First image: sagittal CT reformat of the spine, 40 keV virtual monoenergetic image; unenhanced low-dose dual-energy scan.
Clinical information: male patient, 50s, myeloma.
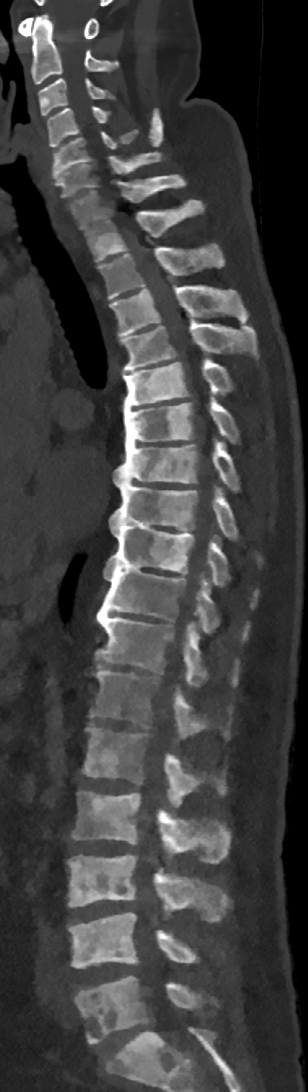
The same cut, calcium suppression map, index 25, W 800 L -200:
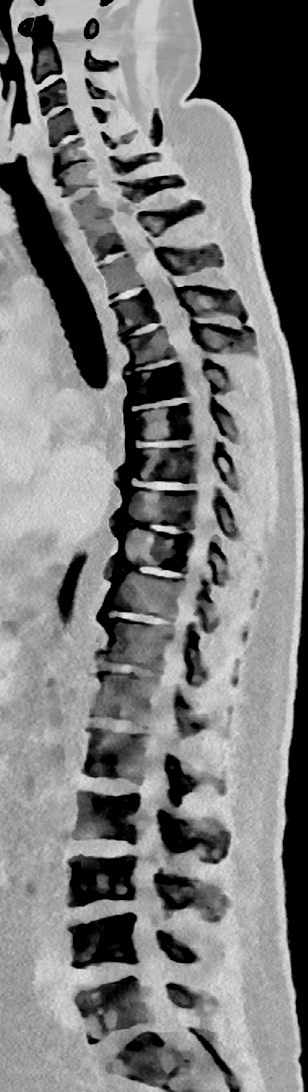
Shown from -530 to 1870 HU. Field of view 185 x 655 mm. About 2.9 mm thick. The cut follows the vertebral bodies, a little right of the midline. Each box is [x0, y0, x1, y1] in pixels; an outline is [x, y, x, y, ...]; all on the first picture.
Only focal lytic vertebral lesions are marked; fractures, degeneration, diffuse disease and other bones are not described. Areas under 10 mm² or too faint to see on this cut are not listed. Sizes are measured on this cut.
Levels shown: C1 to L5.
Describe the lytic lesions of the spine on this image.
0.7 x 0.4 cm osteolytic lesion, at [68, 150, 77, 158].
0.6 x 0.4 cm osteolytic lesion, at [125, 318, 131, 326].
1.0 x 0.4 cm osteolytic lesion, at [220, 457, 227, 471].
0.6 x 0.4 cm osteolytic lesion, at [144, 535, 152, 543].
0.7 x 0.5 cm osteolytic lesion, at [116, 886, 126, 893].
1.4 x 0.9 cm osteolytic lesion, in 2 parts (size of the first), [85, 1017, 101, 1037] and [104, 1011, 116, 1028].